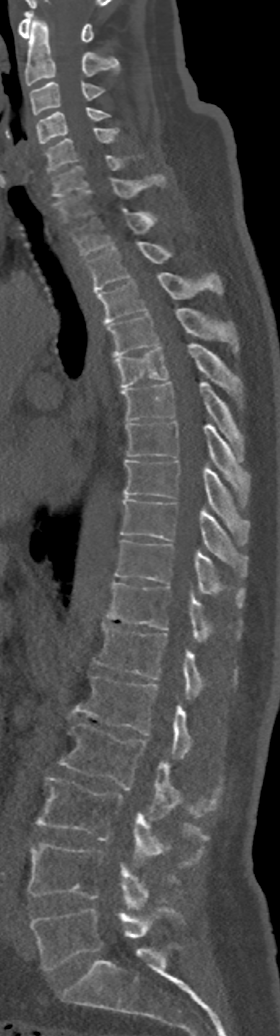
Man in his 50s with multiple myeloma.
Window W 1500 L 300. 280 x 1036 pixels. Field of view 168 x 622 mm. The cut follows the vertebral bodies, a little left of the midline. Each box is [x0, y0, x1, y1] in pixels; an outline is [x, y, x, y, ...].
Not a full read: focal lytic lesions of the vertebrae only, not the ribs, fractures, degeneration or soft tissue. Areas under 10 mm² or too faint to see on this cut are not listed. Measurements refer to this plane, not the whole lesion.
Spine CT, sagittal reformat, conventional image; low-dose, no contrast.
Levels shown: C1 to L5.
Vertebrae:
C1: [19, 11, 93, 42]; C2: [24, 18, 119, 85]; C3: [29, 81, 104, 114]; C4: [36, 108, 109, 143]; C5: [45, 128, 119, 171]; C6: [52, 156, 123, 197]; C7: [53, 174, 165, 222]; T1: [71, 208, 153, 255]; T2: [86, 241, 169, 291]; T3: [97, 273, 223, 323]; T4: [107, 308, 238, 355]; T5: [115, 343, 241, 399]; T6: [122, 382, 243, 461]; T7: [125, 421, 249, 506]; T8: [123, 460, 249, 544]; T9: [120, 498, 247, 576]; T10: [115, 540, 243, 607]; T11: [106, 582, 240, 640]; T12: [94, 624, 203, 699]; L1: [71, 677, 191, 758]; L2: [59, 724, 218, 819]; L3: [36, 777, 202, 865]; L4: [27, 843, 164, 908]; L5: [29, 908, 182, 970]
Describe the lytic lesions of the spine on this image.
- 5 by 3 mm focal lytic lesion, at [31, 60, 36, 67].
- 8 by 6 mm focal lytic lesion, at [143, 440, 155, 449].
- 7 by 5 mm focal lytic lesion, at [167, 505, 174, 514].